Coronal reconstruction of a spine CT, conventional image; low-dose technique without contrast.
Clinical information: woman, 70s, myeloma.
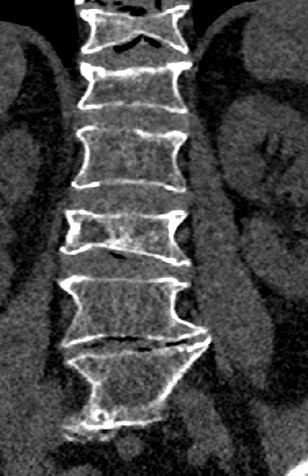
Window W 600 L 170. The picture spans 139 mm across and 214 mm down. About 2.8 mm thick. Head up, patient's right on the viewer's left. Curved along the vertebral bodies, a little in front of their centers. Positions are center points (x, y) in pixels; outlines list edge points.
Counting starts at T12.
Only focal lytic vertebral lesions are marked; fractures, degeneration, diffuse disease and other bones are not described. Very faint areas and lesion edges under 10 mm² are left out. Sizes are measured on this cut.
Vertebrae in view: T12 to L5.
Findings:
Focal lytic lesion, 14 mm, at center (158, 92); mean about 60 HU. 15 mm focal lytic lesion, at center (92, 230); mean about 30 HU.
In all, two focal lytic lesions on this image.